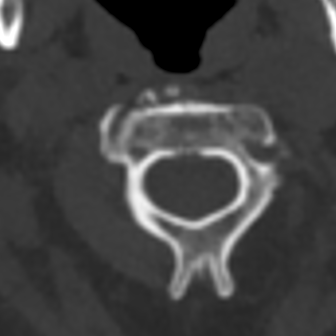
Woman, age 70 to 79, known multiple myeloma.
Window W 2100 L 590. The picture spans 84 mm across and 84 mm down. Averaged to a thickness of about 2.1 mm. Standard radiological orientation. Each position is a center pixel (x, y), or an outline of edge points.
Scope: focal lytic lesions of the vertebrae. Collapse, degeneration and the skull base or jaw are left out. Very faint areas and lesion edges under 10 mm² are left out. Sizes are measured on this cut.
Spine CT, axial close-up, conventional reconstruction; non-contrast, dual-layer spectral CT.
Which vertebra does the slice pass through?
The slice passes through C2.
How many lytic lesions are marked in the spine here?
No lytic lesion was outlined on this cut.